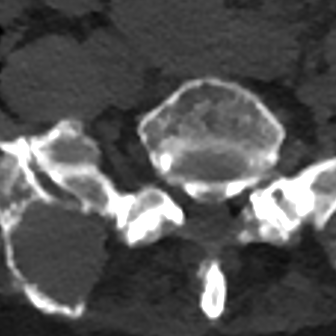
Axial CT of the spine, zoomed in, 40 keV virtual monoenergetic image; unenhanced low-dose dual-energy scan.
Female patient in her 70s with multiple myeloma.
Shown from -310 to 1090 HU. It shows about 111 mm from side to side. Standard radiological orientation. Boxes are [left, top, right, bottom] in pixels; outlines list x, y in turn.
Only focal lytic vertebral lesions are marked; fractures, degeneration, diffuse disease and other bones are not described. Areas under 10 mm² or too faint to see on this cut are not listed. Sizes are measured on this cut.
The slice lies in the lumbar spine.
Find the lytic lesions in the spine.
18 x 8 mm osteolytic lesion, outline [203, 83, 219, 86, 227, 93, 216, 102, 208, 99, 196, 102, 189, 111, 180, 114, 177, 111, 180, 97, 187, 90, 198, 88].
In all, one osteolytic lesion on this image.